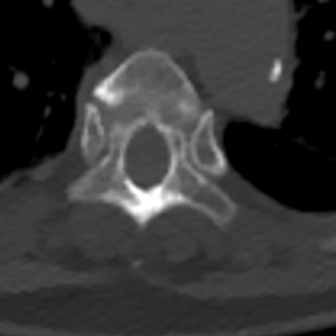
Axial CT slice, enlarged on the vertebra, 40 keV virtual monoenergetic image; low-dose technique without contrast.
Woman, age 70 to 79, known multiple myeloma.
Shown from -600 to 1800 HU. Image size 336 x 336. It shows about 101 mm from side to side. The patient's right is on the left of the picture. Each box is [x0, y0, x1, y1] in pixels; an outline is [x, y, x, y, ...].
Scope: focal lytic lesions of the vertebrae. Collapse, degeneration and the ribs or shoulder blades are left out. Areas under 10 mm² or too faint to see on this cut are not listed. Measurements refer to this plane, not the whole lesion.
The slice lies in the thoracic spine.
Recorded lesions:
Focal osteolytic lesion, 5 x 4 mm, at [166, 74, 180, 89].
Summary: one focal osteolytic lesion.